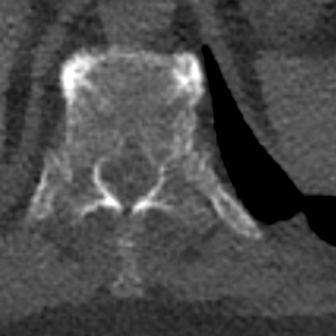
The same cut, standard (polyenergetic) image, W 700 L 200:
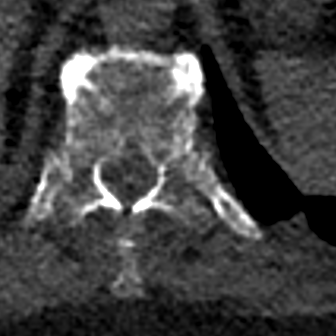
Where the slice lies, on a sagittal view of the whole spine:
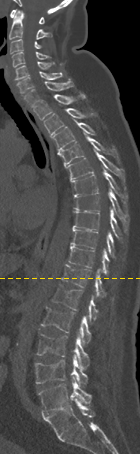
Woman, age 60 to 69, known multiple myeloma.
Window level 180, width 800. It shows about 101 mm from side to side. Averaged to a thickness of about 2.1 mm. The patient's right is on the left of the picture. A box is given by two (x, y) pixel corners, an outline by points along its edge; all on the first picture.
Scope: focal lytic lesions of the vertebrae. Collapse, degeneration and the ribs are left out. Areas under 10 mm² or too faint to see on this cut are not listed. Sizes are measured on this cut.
First image: axial CT of the spine, zoomed in, 120 keV virtual monoenergetic image; unenhanced low-dose dual-energy scan.
The slice cuts parts of T10 and T11.
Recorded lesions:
- Focal lytic lesion, 0.9 x 0.5 cm, at (74, 168)-(90, 194).